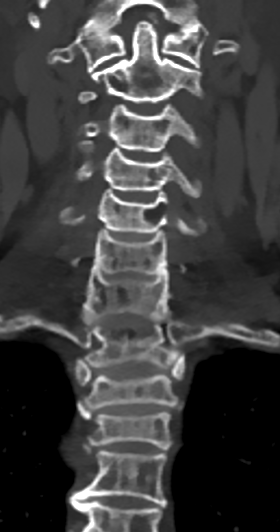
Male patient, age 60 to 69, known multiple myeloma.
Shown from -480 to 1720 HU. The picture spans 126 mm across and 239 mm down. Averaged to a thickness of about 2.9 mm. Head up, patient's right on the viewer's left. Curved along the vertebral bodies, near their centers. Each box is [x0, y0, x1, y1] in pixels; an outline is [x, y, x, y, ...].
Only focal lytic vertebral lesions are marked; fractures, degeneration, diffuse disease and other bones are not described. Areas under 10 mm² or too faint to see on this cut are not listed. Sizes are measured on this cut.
Coronal CT reformat of the spine, 40 keV virtual monoenergetic image; low-dose, no contrast.
The image shows C1 to T5.
Levels:
C1: [48, 20, 237, 71]
C2: [78, 22, 201, 102]
C3: [81, 104, 197, 150]
C4: [76, 142, 201, 195]
C5: [60, 189, 195, 233]
C6: [72, 229, 184, 274]
C7: [84, 266, 170, 318]
T1: [87, 318, 175, 368]
T2: [88, 375, 177, 408]
T3: [91, 413, 171, 448]
T4: [74, 451, 166, 504]
T5: [73, 500, 160, 531]
Recorded lesions:
Osteolytic lesion, 0.9 x 0.5 cm, at [110, 78, 127, 91]. Osteolytic lesion, 1.4 x 1.1 cm, at [135, 64, 161, 90]. 0.7 x 0.4 cm osteolytic lesion, at [117, 115, 129, 128]. Osteolytic lesion, 0.7 x 0.5 cm, at [153, 119, 168, 130]. 0.7 x 0.5 cm osteolytic lesion, at [148, 169, 158, 184]. Osteolytic lesion, 1.2 x 0.8 cm, at [143, 202, 166, 225]. Osteolytic lesion, 0.6 x 0.4 cm, at [152, 242, 162, 254]. Osteolytic lesion, 1.6 x 0.6 cm, seen as 2 separate areas, of which the first was measured, [93, 277, 107, 312] and [117, 287, 129, 305]. 1.2 x 0.5 cm osteolytic lesion, at [111, 329, 136, 339]. 0.4 x 0.3 cm osteolytic lesion, at [135, 387, 142, 395]. Osteolytic lesion, 1.0 x 0.7 cm, at [150, 382, 168, 398]. 0.8 x 0.4 cm osteolytic lesion, at [154, 420, 164, 437]. Osteolytic lesion, 1.4 x 0.7 cm, at [97, 463, 116, 489]. Osteolytic lesion, 1.5 x 0.9 cm, at [137, 462, 156, 494]. 0.8 x 0.3 cm osteolytic lesion, at [101, 513, 108, 530]. Partly visible osteolytic lesion, at [129, 515, 151, 531].
Total: 16 osteolytic lesions.